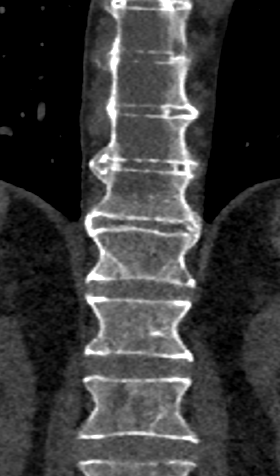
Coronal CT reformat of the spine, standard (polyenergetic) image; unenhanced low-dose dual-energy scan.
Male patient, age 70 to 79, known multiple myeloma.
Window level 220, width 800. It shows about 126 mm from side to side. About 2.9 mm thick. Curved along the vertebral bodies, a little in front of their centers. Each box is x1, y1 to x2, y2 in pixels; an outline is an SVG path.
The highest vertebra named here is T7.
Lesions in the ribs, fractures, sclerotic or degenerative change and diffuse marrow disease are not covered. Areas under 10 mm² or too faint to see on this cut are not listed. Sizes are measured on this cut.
The image shows T7 to L3.
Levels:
T7: x1=112 y1=0 x2=190 y2=5
T8: x1=110 y1=4 x2=190 y2=56
T9: x1=109 y1=57 x2=197 y2=113
T10: x1=92 y1=110 x2=197 y2=166
T11: x1=87 y1=166 x2=199 y2=226
T12: x1=86 y1=222 x2=199 y2=286
L1: x1=85 y1=296 x2=192 y2=359
L2: x1=78 y1=375 x2=197 y2=440
L3: x1=79 y1=461 x2=194 y2=475
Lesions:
- 23 mm osteolytic lesion, outline M127 10H153L164 21L166 37L158 49L128 52L122 44V18Z.
- 27 mm osteolytic lesion, outline M124 60L166 66V72L171 79L167 81L166 89L161 92L163 103L137 104L120 100L118 68Z.
- 28 mm osteolytic lesion, outline M120 116L160 119L162 128L169 135V151L166 158L123 157L118 142Z.
- 26 mm osteolytic lesion, at x1=113 y1=171 x2=170 y2=202.
- 10 mm osteolytic lesion, at x1=113 y1=385 x2=127 y2=406.
- 6 mm osteolytic lesion, in 2 parts (size of the first), x1=131 y1=405 x2=140 y2=416 and x1=131 y1=396 x2=142 y2=401.